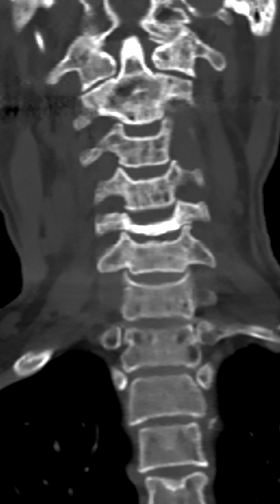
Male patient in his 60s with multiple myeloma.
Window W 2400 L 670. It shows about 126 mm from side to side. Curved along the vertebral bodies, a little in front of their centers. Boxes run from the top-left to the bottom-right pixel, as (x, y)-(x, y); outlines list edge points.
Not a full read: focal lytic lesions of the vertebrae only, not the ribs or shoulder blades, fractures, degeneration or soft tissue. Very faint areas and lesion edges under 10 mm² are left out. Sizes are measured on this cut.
Coronal CT reformat of the spine, monoenergetic 40 keV image; low-dose technique without contrast.
The image shows C1 to T4.
Findings:
Osteolytic lesion, 1.0 x 0.5 cm, at (117, 81)-(135, 96). 0.6 x 0.3 cm osteolytic lesion, at (156, 136)-(163, 147). 0.7 x 0.3 cm osteolytic lesion, at (154, 193)-(168, 200). Osteolytic lesion, 0.5 x 0.4 cm, at (134, 333)-(142, 343). 0.6 x 0.4 cm osteolytic lesion, at (188, 347)-(197, 359).
In all, five osteolytic lesions on this image. Largest: 1.0 x 0.5 cm.